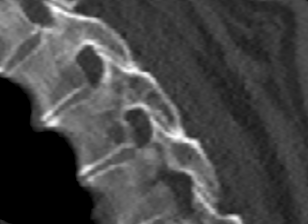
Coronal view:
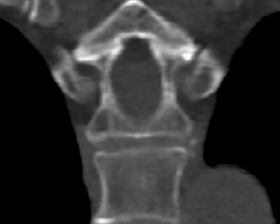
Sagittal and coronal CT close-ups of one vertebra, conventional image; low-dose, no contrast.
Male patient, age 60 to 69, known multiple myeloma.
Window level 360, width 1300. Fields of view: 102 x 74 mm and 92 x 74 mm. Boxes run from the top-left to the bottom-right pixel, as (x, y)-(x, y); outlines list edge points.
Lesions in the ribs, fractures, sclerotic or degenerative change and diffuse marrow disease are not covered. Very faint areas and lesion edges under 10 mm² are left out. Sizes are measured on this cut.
The pictures show the thoracic spine.
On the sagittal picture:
6 by 4 mm osteolytic lesion, at (109, 125)-(122, 144).
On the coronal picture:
Osteolytic lesion, 6 by 3 mm, at (97, 114)-(107, 132). 7 by 4 mm osteolytic lesion, at (109, 186)-(122, 207). Osteolytic lesion, 5 by 3 mm, at (159, 186)-(172, 195).
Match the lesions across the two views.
Sagittal (109, 125)-(122, 144) matches coronal (97, 114)-(107, 132); AP 4 mm, transverse 3 mm, craniocaudal 6 mm.